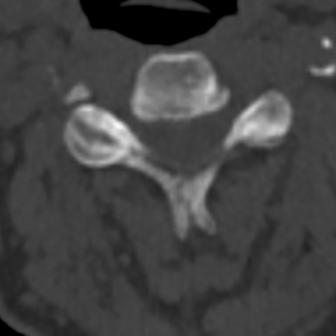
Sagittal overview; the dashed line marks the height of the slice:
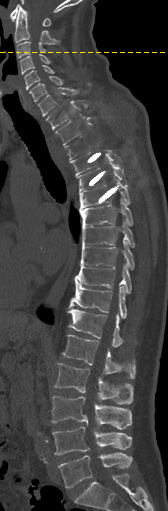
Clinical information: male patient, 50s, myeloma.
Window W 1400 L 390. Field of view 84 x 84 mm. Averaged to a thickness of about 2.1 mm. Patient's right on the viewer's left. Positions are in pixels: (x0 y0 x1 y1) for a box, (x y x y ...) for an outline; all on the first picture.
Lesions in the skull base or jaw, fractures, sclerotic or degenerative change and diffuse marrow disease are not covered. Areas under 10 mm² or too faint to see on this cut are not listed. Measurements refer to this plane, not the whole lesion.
First image: axial CT slice, enlarged on the vertebra, standard (polyenergetic) image; unenhanced low-dose dual-energy scan.
Levels in the slice: C3 and C4.
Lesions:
No focal lytic lesion is marked on this image.